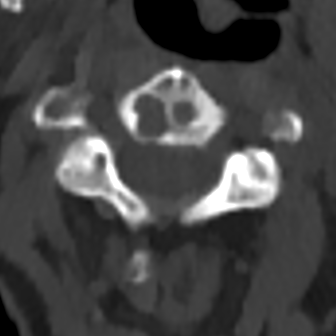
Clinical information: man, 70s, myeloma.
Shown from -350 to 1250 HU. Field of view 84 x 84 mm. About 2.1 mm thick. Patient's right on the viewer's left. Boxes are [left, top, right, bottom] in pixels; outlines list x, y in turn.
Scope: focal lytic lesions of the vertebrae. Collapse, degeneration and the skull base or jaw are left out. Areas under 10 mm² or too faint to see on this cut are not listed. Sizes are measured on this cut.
Transverse CT image centered on the spine, monoenergetic 40 keV image; unenhanced low-dose dual-energy scan.
Levels in the slice: C2 and C3.
The vertebra's cross-section is at [32, 71, 301, 281].
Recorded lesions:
11 by 8 mm focal lytic lesion, seen as 2 separate areas, of which the first was measured, [134, 94, 168, 136] and [173, 102, 195, 124].
Summary: one focal lytic lesion.